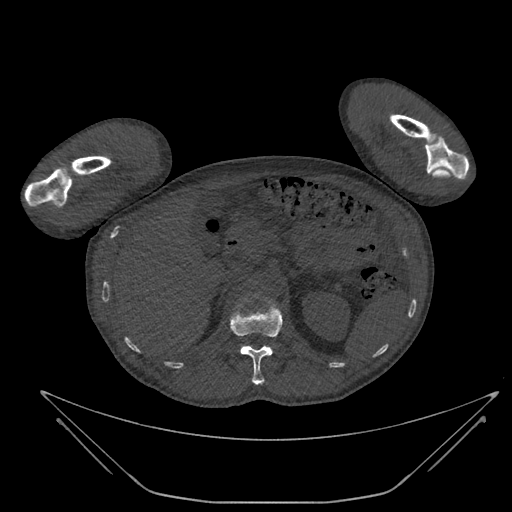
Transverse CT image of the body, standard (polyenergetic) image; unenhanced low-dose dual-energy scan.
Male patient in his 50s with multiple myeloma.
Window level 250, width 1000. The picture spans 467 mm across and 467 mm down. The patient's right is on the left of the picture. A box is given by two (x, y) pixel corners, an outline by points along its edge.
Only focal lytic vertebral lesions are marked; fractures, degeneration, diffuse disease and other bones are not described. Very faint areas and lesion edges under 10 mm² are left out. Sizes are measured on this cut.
The slice lies in the lumbar spine.
Vertebra: (230, 307)-(282, 383).
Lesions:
No lytic lesion was outlined on this cut.